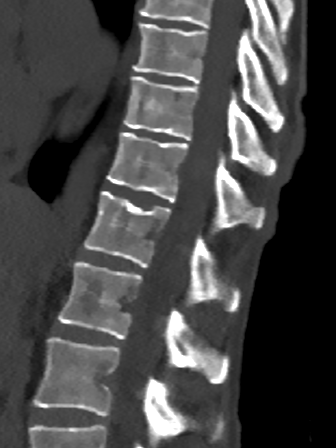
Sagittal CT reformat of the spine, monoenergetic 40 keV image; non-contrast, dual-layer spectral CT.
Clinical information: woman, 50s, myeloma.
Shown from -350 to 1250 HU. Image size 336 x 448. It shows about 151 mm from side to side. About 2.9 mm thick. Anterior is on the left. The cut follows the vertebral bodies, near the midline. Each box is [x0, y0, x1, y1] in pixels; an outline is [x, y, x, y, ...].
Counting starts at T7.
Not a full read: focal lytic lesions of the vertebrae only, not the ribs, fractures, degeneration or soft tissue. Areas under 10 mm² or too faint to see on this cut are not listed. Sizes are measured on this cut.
Levels shown: T7 to L3.
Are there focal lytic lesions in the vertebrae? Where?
[{"label": "lytic lesion", "size": "8 mm", "location": "[156, 41, 168, 58]"},
{"label": "lytic lesion", "size": "6 mm", "location": "[139, 168, 148, 178]"},
{"label": "lytic lesion", "size": "16 mm", "location": "[80, 280, 101, 314]"}]